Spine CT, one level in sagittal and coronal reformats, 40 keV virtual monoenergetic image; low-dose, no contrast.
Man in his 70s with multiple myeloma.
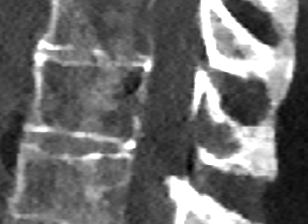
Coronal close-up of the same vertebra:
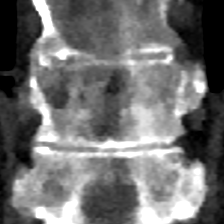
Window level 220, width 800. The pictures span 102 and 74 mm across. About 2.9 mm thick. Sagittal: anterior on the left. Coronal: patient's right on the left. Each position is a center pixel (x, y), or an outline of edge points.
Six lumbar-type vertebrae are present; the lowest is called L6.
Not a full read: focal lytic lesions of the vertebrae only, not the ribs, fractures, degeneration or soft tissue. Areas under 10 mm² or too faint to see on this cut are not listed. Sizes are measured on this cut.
Region: thoracic spine.
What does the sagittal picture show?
| Finding | Size | Location |
|---|---|---|
| lytic lesion | 12 by 5 mm | outline (95, 7) (101, 10) (100, 16) (104, 28) (108, 31) (108, 37) (100, 41) (97, 40) (97, 29) (88, 20) (89, 16) (97, 13) |
| lytic lesion | 6 by 4 mm | center (53, 83) |
| lytic lesion | 25 by 11 mm | outline (140, 68) (143, 69) (140, 75) (140, 85) (127, 98) (129, 103) (135, 106) (130, 114) (132, 118) (130, 136) (123, 141) (117, 136) (119, 131) (115, 127) (109, 130) (110, 136) (106, 136) (102, 117) (118, 109) (119, 103) (113, 96) (122, 95) (124, 92) (121, 78) (128, 77) (132, 71) |
| lytic lesion | 12 by 8 mm | center (40, 186) |
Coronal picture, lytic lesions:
| Label | Size on this cut | Position |
|---|---|---|
| lytic lesion | partly shown | center (75, 10) |
| lytic lesion | 9 by 8 mm | center (55, 95) |
| lytic lesion | 24 by 10 mm | outline (114, 71) (121, 74) (124, 83) (124, 89) (114, 96) (118, 99) (120, 127) (115, 134) (121, 139) (116, 141) (111, 137) (106, 137) (103, 140) (97, 138) (93, 140) (91, 138) (94, 129) (91, 124) (99, 121) (104, 114) (106, 96) (103, 92) |
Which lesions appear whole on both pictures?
Sagittal center (53, 83) matches coronal center (55, 95); AP 4 mm, transverse 9 mm, craniocaudal 9 mm.
Sagittal center (122, 104) matches coronal center (107, 106); AP 14 mm, transverse 11 mm, craniocaudal 24 mm.